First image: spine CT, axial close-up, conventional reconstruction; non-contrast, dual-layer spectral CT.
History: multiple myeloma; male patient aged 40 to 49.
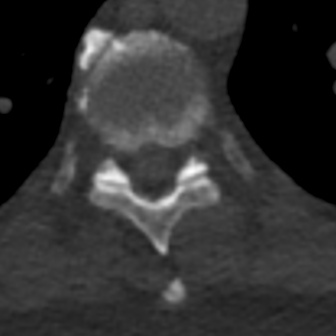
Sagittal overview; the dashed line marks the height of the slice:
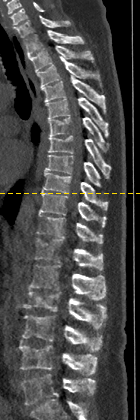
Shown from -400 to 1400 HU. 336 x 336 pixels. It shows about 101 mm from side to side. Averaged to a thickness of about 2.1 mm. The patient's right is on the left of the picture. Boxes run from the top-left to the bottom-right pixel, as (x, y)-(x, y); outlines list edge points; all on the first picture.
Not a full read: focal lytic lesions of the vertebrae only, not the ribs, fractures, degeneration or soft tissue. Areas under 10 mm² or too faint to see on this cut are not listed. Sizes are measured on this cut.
Levels in the slice: T9 and T10.
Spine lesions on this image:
No focal lytic lesion is marked on this image.